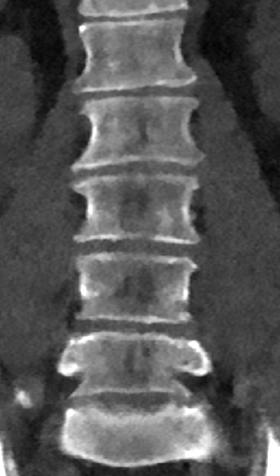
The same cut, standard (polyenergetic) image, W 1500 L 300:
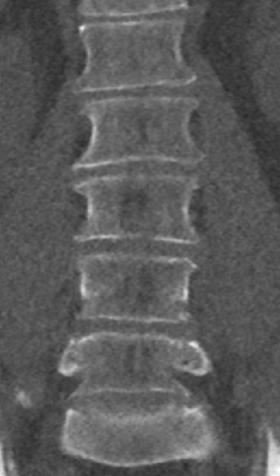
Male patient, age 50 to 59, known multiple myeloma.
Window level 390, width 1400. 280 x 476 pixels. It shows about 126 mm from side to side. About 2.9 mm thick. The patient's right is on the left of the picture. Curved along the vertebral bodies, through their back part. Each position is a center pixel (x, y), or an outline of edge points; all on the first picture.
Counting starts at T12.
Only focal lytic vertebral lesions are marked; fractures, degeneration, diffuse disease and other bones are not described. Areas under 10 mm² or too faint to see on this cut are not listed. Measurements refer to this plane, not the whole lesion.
First image: coronal reconstruction of a spine CT, monoenergetic 40 keV image; low-dose technique without contrast.
The image shows T12 to L5.
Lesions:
No focal lytic lesion is marked on this image.